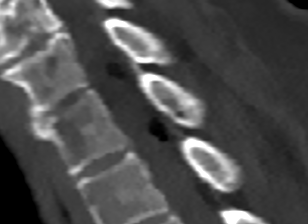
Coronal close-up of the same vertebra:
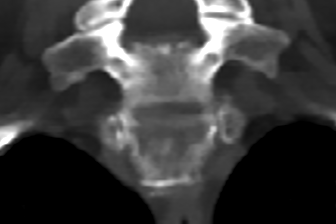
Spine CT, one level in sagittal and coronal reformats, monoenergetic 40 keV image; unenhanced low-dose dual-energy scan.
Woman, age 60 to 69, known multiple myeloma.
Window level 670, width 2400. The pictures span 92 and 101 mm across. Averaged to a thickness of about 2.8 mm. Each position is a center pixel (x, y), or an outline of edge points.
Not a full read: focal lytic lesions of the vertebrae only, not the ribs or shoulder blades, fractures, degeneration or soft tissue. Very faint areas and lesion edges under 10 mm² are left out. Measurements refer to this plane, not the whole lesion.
The pictures show the cervical and thoracic spine.
Centered on T1. Also in view: C6, C7, T2 and T3.
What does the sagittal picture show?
Focal lytic lesion, 5 x 2 mm, at center (14, 30). Focal lytic lesion, 6 x 3 mm, at center (51, 66). 11 x 6 mm focal lytic lesion, at center (69, 134).
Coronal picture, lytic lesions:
Focal lytic lesion, 10 x 8 mm, at center (185, 142).
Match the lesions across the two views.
The lesion at center (69, 134) (sagittal) is the one at center (185, 142) (coronal): 8 mm front to back, 9 mm side to side, 9 mm tall.